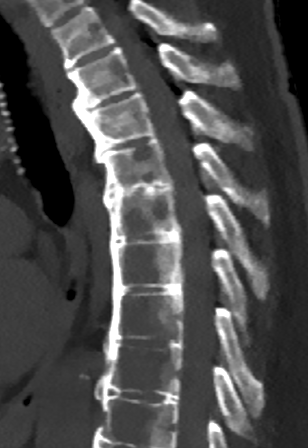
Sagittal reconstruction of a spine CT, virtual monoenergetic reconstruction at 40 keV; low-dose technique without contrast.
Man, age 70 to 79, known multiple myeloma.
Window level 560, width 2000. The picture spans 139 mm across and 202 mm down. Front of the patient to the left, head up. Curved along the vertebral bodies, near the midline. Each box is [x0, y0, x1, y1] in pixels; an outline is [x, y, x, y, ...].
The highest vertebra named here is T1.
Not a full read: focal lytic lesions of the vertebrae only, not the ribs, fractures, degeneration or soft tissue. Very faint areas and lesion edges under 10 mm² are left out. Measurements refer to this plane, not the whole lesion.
The image shows T1 to T10.
Vertebrae:
T1: [27, 0, 82, 25]; T2: [51, 0, 217, 69]; T3: [68, 45, 237, 110]; T4: [76, 91, 252, 153]; T5: [97, 139, 267, 221]; T6: [104, 188, 267, 298]; T7: [110, 237, 247, 325]; T8: [107, 292, 263, 415]; T9: [96, 343, 246, 432]; T10: [94, 392, 226, 447]
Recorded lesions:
Lytic lesion, 6 x 4 mm, at [88, 23, 99, 31]. Lytic lesion, 12 x 7 mm, at [108, 59, 128, 82]. Lytic lesion, 10 x 7 mm, in 2 parts (size of the first), [133, 145, 152, 161] and [142, 172, 154, 182]. Lytic lesion, 13 x 11 mm, in 2 parts (size of the first), [125, 208, 150, 234] and [151, 201, 167, 219]. Lytic lesion, 21 x 15 mm, at [125, 245, 158, 284]. Lytic lesion, 27 x 19 mm, outline [125, 296, 130, 296, 133, 299, 140, 296, 147, 297, 150, 310, 156, 312, 158, 321, 163, 326, 167, 337, 155, 338, 154, 335, 149, 334, 132, 334, 124, 338, 120, 328, 123, 323, 123, 300]. Lytic lesion, 27 x 20 mm, outline [122, 347, 169, 350, 169, 360, 161, 368, 159, 376, 161, 385, 158, 388, 146, 391, 123, 388, 120, 385, 118, 361]. 24 x 19 mm lytic lesion, outline [117, 401, 141, 404, 156, 413, 156, 418, 146, 424, 146, 430, 150, 433, 147, 444, 136, 445, 123, 442, 117, 440, 111, 433, 112, 409].
Summary: eight lytic lesions.